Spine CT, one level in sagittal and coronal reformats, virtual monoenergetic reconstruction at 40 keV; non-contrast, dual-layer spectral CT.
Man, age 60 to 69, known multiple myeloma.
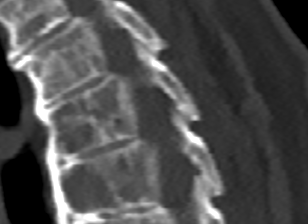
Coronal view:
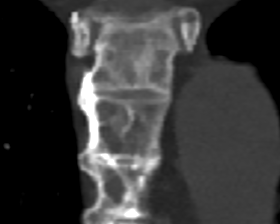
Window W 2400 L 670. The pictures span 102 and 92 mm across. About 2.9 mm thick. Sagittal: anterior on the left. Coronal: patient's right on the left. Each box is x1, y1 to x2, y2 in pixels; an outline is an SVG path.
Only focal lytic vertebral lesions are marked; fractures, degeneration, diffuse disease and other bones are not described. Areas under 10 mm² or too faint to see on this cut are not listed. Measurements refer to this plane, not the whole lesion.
Region: thoracic spine.
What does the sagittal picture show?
9 mm osteolytic lesion, at x1=25 y1=13 x2=45 y2=33.
12 mm osteolytic lesion, in 2 parts (size of the first), x1=58 y1=124 x2=92 y2=152 and x1=55 y1=103 x2=74 y2=119.
17 mm osteolytic lesion, outline M78 164L83 165L104 182L110 199L106 207H103L97 200L96 189L93 186L89 187L88 192L81 193L86 203L83 210L74 206L67 196L64 190V180L72 175Z.
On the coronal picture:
- 6 mm osteolytic lesion, at x1=149 y1=68 x2=163 y2=82.
- 12 mm osteolytic lesion, in 2 parts (size of the first), x1=101 y1=126 x2=127 y2=153 and x1=125 y1=118 x2=142 y2=137.
- 9 mm osteolytic lesion, at x1=104 y1=177 x2=121 y2=202.
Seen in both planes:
The lesion at x1=64 y1=164 x2=110 y2=210 (sagittal) is the one at x1=104 y1=177 x2=121 y2=202 (coronal): 15 mm front to back, 6 mm side to side, 15 mm tall.